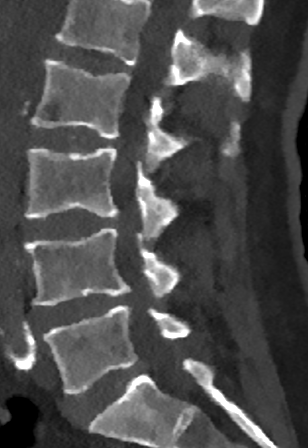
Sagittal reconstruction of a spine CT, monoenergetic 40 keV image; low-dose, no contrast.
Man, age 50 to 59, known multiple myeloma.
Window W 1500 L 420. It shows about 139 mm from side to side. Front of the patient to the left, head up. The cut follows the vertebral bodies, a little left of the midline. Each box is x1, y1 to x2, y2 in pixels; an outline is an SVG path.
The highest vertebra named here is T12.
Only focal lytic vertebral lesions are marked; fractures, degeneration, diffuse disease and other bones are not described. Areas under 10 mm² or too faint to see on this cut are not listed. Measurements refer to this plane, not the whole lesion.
Levels shown: T12 to L5.
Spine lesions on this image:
Focal osteolytic lesion, 9 x 7 mm, at x1=44 y1=104 x2=59 y2=120.
Total: one focal osteolytic lesion.